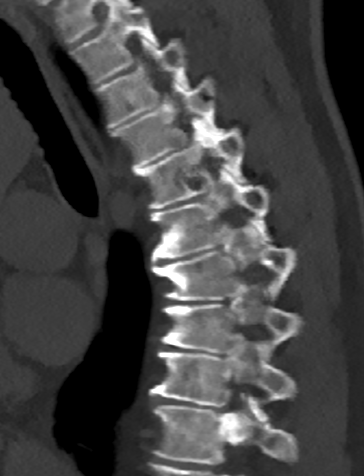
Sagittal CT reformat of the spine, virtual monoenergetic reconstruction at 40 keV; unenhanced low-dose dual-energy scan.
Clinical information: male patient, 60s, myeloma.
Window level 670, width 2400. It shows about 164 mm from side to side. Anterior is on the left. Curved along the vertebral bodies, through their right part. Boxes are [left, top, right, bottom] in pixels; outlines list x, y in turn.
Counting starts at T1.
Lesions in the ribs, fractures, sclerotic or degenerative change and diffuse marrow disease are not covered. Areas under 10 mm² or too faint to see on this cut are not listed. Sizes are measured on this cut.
Vertebrae in view: T1 to T11.
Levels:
T1: [56, 0, 130, 42]
T2: [72, 0, 157, 81]
T3: [96, 40, 189, 126]
T4: [112, 78, 221, 169]
T5: [136, 121, 243, 207]
T6: [151, 171, 269, 259]
T7: [153, 246, 295, 299]
T8: [162, 304, 300, 352]
T9: [151, 348, 295, 420]
T10: [154, 407, 295, 463]
T11: [153, 465, 219, 475]
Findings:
9 x 6 mm focal lytic lesion, at [184, 177, 202, 189].
Summary: one focal lytic lesion.